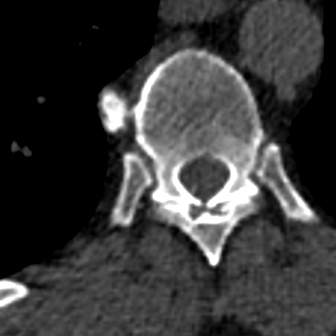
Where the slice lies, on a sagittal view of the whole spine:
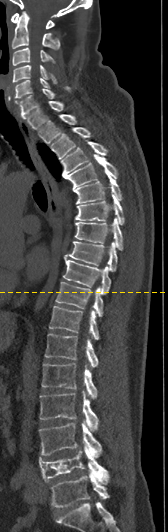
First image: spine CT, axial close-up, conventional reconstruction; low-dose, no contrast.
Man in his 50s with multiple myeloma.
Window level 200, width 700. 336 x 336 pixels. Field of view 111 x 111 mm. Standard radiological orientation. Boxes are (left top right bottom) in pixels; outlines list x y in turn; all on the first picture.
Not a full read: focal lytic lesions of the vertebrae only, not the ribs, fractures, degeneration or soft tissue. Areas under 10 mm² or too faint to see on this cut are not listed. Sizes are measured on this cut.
The slice cuts parts of T9 and T10.
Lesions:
No focal lytic lesion is marked on this image.